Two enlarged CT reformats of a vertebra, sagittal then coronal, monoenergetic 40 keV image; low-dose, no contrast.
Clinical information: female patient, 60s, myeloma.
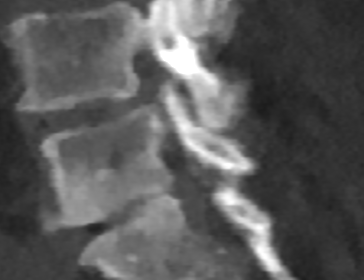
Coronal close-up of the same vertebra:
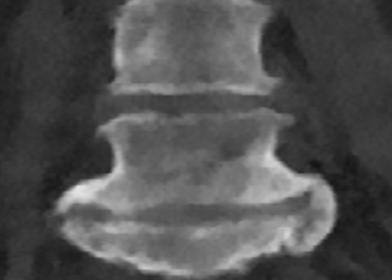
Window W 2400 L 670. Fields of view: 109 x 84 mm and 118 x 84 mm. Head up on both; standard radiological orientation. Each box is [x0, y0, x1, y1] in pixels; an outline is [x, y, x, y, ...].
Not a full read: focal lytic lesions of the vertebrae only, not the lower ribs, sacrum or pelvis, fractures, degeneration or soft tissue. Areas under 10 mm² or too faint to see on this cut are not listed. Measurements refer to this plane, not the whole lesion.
The pictures show the lumbar spine.
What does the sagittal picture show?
- 6 x 4 mm focal lytic lesion, at [109, 149, 123, 168].
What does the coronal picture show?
11 x 6 mm focal lytic lesion, at [213, 141, 247, 160].
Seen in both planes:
The lesion at [109, 149, 123, 168] (sagittal) is the one at [213, 141, 247, 160] (coronal): 4 mm front to back, 10 mm side to side, 6 mm tall.